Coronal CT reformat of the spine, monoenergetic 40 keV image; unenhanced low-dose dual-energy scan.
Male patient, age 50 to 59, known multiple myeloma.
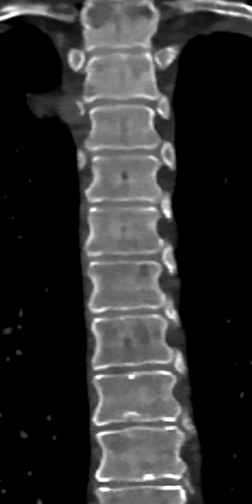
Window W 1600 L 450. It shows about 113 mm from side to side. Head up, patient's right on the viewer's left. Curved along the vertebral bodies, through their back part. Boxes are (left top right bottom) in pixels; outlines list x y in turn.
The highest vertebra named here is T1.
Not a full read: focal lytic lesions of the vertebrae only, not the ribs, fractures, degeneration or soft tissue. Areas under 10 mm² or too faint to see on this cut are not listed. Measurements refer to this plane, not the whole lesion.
Levels shown: T1 to T10.
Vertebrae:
T1: (81 0 158 49); T2: (83 52 158 101); T3: (85 104 160 149); T4: (85 155 160 201); T5: (85 207 162 255); T6: (87 261 164 311); T7: (92 314 173 368); T8: (92 370 181 425); T9: (96 426 186 479); T10: (96 486 186 503)
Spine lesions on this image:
14 x 10 mm lytic lesion, in 2 parts (size of the first), (87 1 113 27) and (125 6 151 19). Lytic lesion, 6 x 4 mm, at (139 265 147 276). 6 x 3 mm lytic lesion, at (124 338 131 350). Lytic lesion, 9 x 6 mm, at (136 323 149 343). 4 x 3 mm lytic lesion, at (153 330 160 339).
In all, five lytic lesions on this image. Largest: 14 x 10 mm.